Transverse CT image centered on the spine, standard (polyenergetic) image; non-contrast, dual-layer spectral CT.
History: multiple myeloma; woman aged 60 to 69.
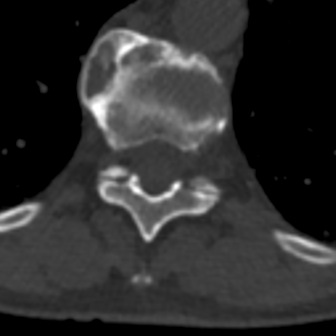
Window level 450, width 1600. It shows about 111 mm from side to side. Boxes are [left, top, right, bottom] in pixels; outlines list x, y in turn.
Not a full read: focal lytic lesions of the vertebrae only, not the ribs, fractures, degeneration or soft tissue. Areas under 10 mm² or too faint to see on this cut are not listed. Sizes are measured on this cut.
The slice lies in the thoracic spine.
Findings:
| Finding | Size | Location |
|---|---|---|
| focal osteolytic lesion | 13 by 8 mm | [87, 57, 112, 95] |